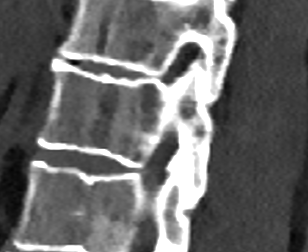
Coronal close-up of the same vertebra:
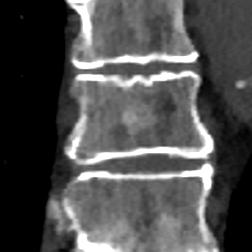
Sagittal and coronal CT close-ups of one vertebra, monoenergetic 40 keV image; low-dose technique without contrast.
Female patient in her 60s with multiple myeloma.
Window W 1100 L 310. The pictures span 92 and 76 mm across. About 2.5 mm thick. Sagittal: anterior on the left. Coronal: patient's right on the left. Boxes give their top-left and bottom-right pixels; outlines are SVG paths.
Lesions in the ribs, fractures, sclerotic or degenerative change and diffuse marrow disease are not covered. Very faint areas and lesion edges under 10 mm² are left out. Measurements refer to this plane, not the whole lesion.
Region: thoracic spine.
The pictures are centered on T10. Also in view: T9 and T11.
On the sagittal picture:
Focal osteolytic lesion, 10 mm, at x1=96 y1=19 x2=109 y2=52.
Focal osteolytic lesion, 19 mm, outline M110 83L118 88V104L112 109L113 119L107 132L110 138L104 140L106 146H100L94 142L91 133L102 111L99 101Z.
Focal osteolytic lesion, 13 mm, at x1=141 y1=83 x2=158 y2=126.
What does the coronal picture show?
Focal osteolytic lesion, 10 mm, at x1=149 y1=17 x2=172 y2=49.
Focal osteolytic lesion, 17 mm, at x1=154 y1=87 x2=176 y2=144.
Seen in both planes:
Sagittal x1=96 y1=19 x2=109 y2=52 matches coronal x1=149 y1=17 x2=172 y2=49; AP 4 mm, transverse 7 mm, craniocaudal 10 mm.
The lesion at x1=91 y1=83 x2=119 y2=146 (sagittal) is the one at x1=154 y1=87 x2=176 y2=144 (coronal): 8 mm front to back, 7 mm side to side, 19 mm tall.